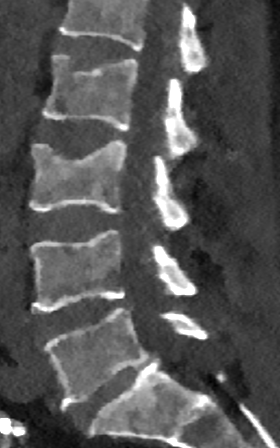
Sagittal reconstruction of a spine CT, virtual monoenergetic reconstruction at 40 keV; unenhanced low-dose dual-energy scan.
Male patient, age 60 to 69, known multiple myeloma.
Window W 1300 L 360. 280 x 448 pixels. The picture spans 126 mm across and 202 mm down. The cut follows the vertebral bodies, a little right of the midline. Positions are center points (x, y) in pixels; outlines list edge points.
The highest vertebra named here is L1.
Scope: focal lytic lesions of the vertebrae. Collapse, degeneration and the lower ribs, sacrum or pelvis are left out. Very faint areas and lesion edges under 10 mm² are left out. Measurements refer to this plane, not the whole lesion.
Levels shown: L1 to L5.
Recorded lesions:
[{"label": "focal osteolytic lesion", "size": "6 x 3 mm", "location": "center (129, 37)"},
{"label": "focal osteolytic lesion", "size": "8 x 6 mm", "location": "center (60, 106)"},
{"label": "focal osteolytic lesion", "size": "7 x 4 mm", "location": "center (70, 251)"},
{"label": "focal osteolytic lesion", "size": "18 x 12 mm", "location": "seen as 2 separate areas, of which the first was measured, outline (108, 265) (115, 267) (120, 273) (124, 286) (121, 287) (119, 291) (105, 288) (101, 284) (91, 284) (89, 286) (90, 288) (86, 289) (84, 283) (96, 282) (97, 279) (102, 278) (107, 271) and center (104, 253)"},
{"label": "focal osteolytic lesion", "size": "12 x 8 mm", "location": "center (127, 348)"}]